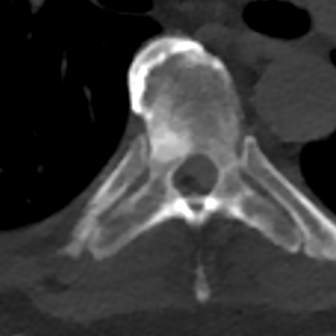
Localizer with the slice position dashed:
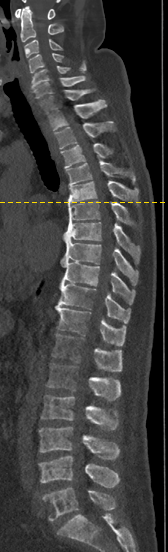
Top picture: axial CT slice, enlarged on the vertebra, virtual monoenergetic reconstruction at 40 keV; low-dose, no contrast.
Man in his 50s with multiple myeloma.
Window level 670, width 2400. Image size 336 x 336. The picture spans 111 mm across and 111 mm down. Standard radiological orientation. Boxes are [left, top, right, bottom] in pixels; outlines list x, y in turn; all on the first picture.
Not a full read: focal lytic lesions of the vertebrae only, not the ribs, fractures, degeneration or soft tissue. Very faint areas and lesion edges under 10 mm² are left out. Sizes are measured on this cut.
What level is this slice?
Levels in the slice: T5 and T6.
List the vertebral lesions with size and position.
No lytic lesion was outlined on this cut.